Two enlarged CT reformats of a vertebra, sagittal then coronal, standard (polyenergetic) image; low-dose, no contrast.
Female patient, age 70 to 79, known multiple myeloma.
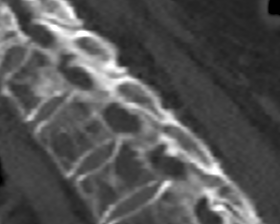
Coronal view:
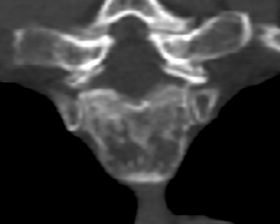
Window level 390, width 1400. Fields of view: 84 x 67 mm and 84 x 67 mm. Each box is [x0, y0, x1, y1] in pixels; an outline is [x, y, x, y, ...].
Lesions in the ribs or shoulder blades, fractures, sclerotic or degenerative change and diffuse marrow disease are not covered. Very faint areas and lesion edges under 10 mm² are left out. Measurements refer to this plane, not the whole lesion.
Cervical and thoracic spine.
Centered on T2. Also in view: C7, T1, T3, T4 and T5.
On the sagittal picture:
10 x 5 mm lytic lesion, at [9, 82, 33, 108]. 4 x 3 mm lytic lesion, at [33, 53, 46, 66]. 11 x 8 mm lytic lesion, in 2 parts (size of the first), [51, 133, 85, 161] and [86, 121, 100, 132]. Lytic lesion, 8 x 6 mm, at [99, 183, 117, 210]. 12 x 8 mm lytic lesion, at [116, 145, 141, 186]. Partly shown lytic lesion, at [125, 215, 154, 223].
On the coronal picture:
Lytic lesion, 15 x 9 mm, in 2 parts (size of the first), [105, 136, 146, 169] and [150, 134, 177, 168].